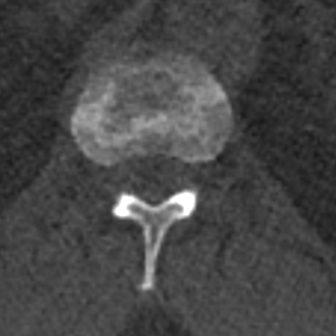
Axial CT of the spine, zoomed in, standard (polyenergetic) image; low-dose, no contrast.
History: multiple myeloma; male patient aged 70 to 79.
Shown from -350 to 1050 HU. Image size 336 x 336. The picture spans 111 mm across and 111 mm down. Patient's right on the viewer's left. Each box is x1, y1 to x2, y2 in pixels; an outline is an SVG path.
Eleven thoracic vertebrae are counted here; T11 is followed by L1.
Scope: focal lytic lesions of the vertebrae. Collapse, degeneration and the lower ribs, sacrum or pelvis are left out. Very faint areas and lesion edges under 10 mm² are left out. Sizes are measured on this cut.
Lumbar spine.
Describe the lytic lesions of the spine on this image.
No lytic lesion is recorded on this cut.